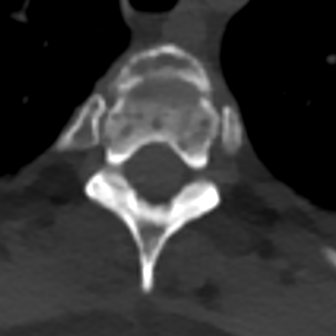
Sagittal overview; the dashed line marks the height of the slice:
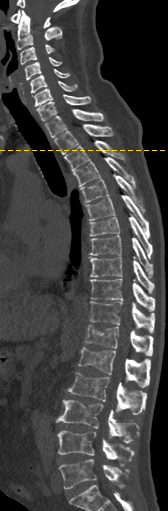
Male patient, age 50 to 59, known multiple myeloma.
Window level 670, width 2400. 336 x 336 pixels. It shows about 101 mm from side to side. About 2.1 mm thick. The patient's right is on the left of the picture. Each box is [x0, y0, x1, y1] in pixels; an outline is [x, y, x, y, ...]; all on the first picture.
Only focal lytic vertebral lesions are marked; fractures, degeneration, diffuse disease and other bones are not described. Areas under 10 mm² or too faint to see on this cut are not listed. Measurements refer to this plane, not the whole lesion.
Top picture: axial CT slice, enlarged on the vertebra, monoenergetic 40 keV image; low-dose technique without contrast.
The slice cuts parts of T2 and T3.
Lesions:
Focal osteolytic lesion, 10 x 4 mm, at [153, 56, 185, 68]. Focal osteolytic lesion, 6 x 3 mm, at [194, 120, 209, 137].
Summary: two focal osteolytic lesions. The largest measures 10 x 4 mm.